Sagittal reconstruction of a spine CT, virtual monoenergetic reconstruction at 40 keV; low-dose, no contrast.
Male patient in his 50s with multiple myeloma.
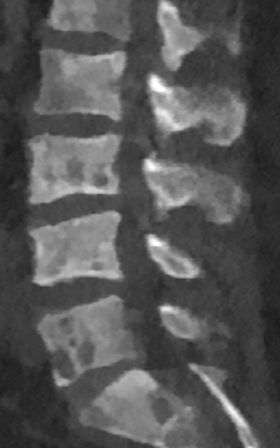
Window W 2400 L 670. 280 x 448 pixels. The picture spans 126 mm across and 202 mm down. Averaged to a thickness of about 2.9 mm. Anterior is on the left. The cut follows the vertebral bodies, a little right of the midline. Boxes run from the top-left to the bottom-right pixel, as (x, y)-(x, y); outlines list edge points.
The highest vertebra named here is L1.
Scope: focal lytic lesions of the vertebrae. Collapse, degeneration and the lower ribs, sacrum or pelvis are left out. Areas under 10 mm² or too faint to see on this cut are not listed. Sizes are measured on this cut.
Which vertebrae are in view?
Levels shown: L1 to L5.
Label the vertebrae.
L1: (49, 0)-(239, 70)
L2: (34, 49)-(245, 144)
L3: (28, 134)-(241, 222)
L4: (29, 212)-(199, 285)
L5: (38, 296)-(226, 385)
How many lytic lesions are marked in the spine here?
Two osteolytic lesions.
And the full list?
- Osteolytic lesion, 7 x 5 mm, at (94, 175)-(106, 185).
- Osteolytic lesion, 14 x 9 mm, seen as 2 separate areas, of which the first was measured, (51, 351)-(73, 377) and (77, 343)-(93, 365).